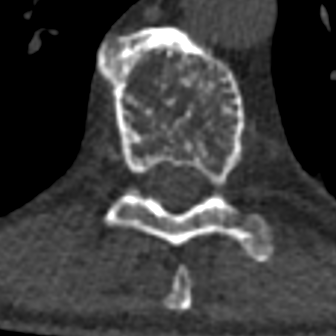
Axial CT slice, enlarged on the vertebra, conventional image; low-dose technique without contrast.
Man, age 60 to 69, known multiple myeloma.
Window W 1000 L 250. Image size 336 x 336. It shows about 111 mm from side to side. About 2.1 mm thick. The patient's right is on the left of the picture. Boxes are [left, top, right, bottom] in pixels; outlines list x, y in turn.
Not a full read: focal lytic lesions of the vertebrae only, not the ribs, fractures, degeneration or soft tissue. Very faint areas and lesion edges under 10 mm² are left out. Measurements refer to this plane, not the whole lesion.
Thoracic spine.
Spine lesions on this image:
Focal lytic lesion, 46 mm, seen as 2 separate areas, of which the first was measured, outline [152, 51, 176, 58, 172, 70, 178, 74, 178, 82, 195, 88, 206, 115, 211, 111, 206, 105, 217, 81, 227, 85, 223, 91, 231, 94, 231, 102, 222, 106, 222, 114, 231, 123, 213, 139, 225, 150, 219, 171, 212, 171, 214, 156, 205, 146, 205, 133, 214, 129, 211, 118, 184, 138, 184, 150, 191, 157, 184, 160, 173, 156, 176, 138, 184, 133, 193, 115, 193, 102, 171, 124, 159, 121, 150, 107, 144, 107, 142, 114, 151, 121, 148, 132, 132, 127, 134, 117, 126, 105, 138, 107, 140, 103, 126, 91, 128, 77] and [132, 137, 168, 157].
In all, one focal lytic lesion on this image.